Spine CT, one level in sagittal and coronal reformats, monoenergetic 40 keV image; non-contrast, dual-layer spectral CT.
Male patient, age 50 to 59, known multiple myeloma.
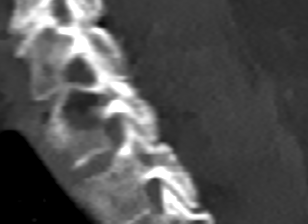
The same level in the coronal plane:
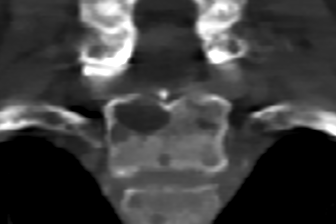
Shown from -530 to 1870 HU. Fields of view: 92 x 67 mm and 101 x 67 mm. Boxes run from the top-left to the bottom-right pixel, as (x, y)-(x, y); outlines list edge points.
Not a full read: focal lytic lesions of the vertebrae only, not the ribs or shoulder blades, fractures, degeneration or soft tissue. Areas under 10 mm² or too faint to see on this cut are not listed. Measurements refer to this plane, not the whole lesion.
Region: cervical and thoracic spine.
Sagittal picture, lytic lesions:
Focal lytic lesion, 13 x 10 mm, at (63, 92)-(98, 129).
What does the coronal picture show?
19 x 11 mm focal lytic lesion, at (111, 102)-(169, 143). Focal lytic lesion, 6 x 3 mm, at (196, 118)-(214, 129). Focal lytic lesion, partly visible, at (151, 214)-(165, 223).
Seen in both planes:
The lesion at (63, 92)-(98, 129) (sagittal) is the one at (111, 102)-(169, 143) (coronal): 11 mm front to back, 18 mm side to side, 12 mm tall.